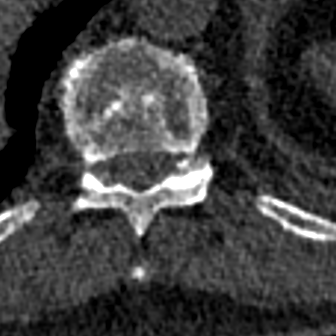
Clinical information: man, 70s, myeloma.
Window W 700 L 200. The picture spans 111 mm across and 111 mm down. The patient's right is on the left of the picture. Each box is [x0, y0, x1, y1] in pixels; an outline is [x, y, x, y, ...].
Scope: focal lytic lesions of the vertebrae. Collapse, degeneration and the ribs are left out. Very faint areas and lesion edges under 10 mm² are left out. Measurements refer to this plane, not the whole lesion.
Transverse CT image centered on the spine, conventional image; non-contrast, dual-layer spectral CT.
Thoracic spine.
The slice passes through T11.
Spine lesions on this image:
No lytic lesion was outlined on this cut.